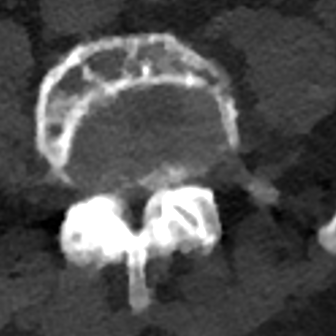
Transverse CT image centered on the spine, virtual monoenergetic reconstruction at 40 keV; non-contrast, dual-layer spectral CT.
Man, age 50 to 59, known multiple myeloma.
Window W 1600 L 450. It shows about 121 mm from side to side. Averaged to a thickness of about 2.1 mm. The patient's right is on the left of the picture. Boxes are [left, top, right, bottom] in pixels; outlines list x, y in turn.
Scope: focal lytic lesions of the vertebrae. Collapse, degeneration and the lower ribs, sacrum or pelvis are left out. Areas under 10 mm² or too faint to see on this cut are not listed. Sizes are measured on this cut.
Region: lumbar spine.
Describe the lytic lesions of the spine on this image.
[{"label": "focal osteolytic lesion", "size": "0.4 x 0.3 cm", "location": "[51, 126, 60, 135]"},
{"label": "focal osteolytic lesion", "size": "1.4 x 1.0 cm", "location": "seen as 2 separate areas, of which the first was measured, [86, 50, 125, 78] and [57, 66, 87, 92]"}]